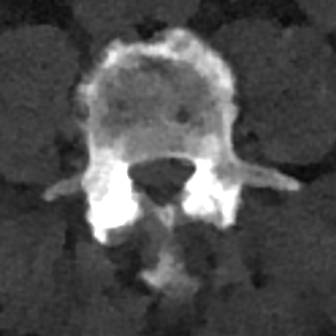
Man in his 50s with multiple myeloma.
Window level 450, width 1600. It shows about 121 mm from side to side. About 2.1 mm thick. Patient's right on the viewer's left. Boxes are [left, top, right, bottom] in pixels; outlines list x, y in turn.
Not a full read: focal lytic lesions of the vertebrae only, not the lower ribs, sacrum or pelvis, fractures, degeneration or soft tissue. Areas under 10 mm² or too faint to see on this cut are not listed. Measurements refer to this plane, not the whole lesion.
Transverse CT image centered on the spine, virtual monoenergetic reconstruction at 40 keV; non-contrast, dual-layer spectral CT.
Lumbar spine.
The slice cuts parts of L3 and L4.
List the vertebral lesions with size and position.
Focal lytic lesion, 10 by 6 mm, outline [146, 57, 153, 60, 163, 60, 167, 72, 161, 75, 155, 70, 147, 72, 143, 70, 141, 67, 146, 64].
Focal lytic lesion, 6 by 5 mm, at [176, 106, 189, 123].